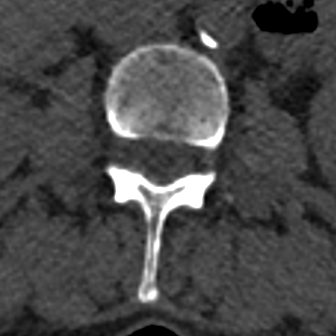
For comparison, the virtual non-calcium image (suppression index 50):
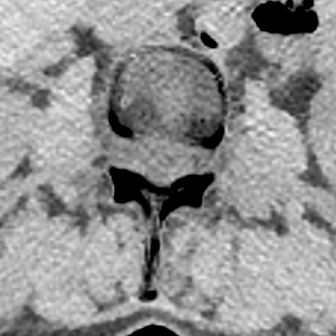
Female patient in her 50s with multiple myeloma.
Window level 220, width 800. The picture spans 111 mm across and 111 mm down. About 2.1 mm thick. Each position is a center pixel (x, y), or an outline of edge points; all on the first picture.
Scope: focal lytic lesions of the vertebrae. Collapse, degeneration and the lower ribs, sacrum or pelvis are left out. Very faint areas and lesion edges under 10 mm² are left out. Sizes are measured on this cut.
Top picture: axial CT of the spine, zoomed in, conventional image; non-contrast, dual-layer spectral CT.
Region: lumbar spine.
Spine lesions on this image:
No lytic lesion is recorded on this cut.